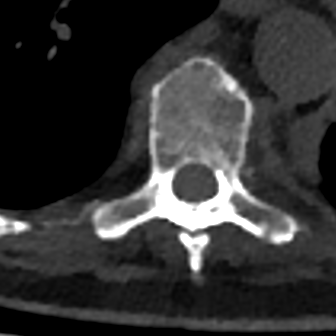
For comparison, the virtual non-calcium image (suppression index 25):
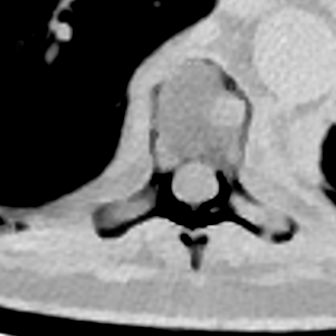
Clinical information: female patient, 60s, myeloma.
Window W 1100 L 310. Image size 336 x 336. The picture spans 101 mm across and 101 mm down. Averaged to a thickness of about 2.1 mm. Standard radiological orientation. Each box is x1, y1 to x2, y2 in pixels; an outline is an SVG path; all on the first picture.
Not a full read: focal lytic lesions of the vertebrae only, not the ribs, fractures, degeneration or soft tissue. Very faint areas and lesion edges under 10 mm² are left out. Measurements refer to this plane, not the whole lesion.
Top picture: transverse CT image centered on the spine, monoenergetic 40 keV image; unenhanced low-dose dual-energy scan.
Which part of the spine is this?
Region: thoracic spine.
Vertebra: x1=95 y1=59 x2=292 y2=243.
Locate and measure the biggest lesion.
Focal lytic lesion, 1.1 x 0.8 cm, at x1=213 y1=97 x2=244 y2=125.
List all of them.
Focal lytic lesion, 0.7 x 0.5 cm, at x1=159 y1=151 x2=180 y2=166.
Focal lytic lesion, 1.1 x 0.8 cm, at x1=213 y1=97 x2=244 y2=125.